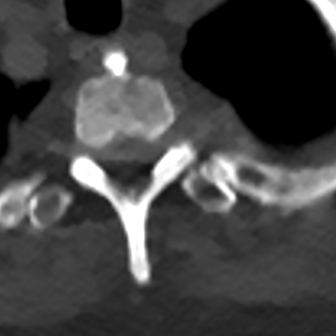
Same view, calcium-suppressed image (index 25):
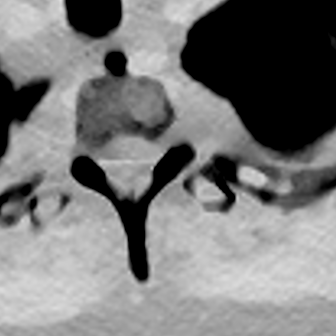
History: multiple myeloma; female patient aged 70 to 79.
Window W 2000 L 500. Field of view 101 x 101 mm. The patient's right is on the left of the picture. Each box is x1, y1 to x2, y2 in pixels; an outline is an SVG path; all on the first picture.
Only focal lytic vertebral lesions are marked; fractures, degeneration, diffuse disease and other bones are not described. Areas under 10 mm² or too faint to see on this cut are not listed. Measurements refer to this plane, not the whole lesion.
First image: axial CT of the spine, zoomed in, virtual monoenergetic reconstruction at 40 keV; non-contrast, dual-layer spectral CT.
Thoracic spine.
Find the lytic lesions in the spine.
No lytic lesion was outlined on this cut.